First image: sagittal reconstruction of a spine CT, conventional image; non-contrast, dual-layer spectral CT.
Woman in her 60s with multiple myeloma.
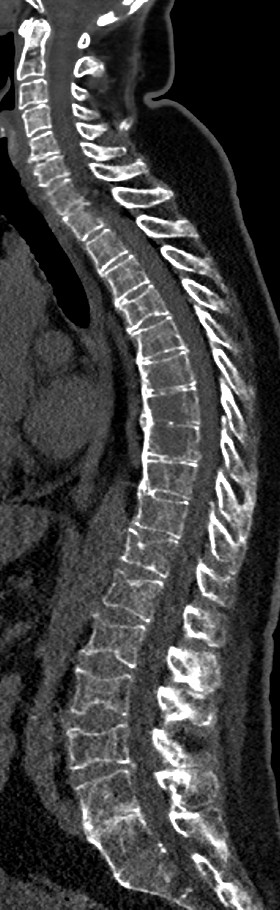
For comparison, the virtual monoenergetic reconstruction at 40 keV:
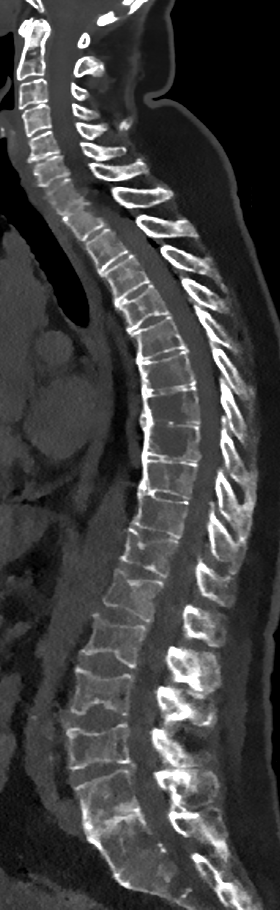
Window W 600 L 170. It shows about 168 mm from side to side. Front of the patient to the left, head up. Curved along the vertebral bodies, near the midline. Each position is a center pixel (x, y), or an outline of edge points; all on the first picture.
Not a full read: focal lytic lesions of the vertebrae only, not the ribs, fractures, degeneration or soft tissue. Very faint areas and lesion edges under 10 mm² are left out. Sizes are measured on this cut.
Levels shown: C1 to L5.
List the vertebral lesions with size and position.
12 x 6 mm focal lytic lesion, at center (32, 53). Focal lytic lesion, 5 x 3 mm, at center (96, 253). Focal lytic lesion, 11 x 6 mm, seen as 2 separate areas, of which the first was measured, center (135, 311) and center (147, 303). 7 x 6 mm focal lytic lesion, at center (156, 346). 7 x 3 mm focal lytic lesion, at center (173, 340). Focal lytic lesion, 24 x 17 mm, seen as 2 separate areas, of which the first was measured, outline (155, 427) (180, 428) (187, 437) (185, 451) (181, 455) (168, 455) (162, 453) (153, 439) and outline (176, 393) (181, 393) (180, 399) (182, 402) (180, 404) (180, 410) (186, 415) (186, 418) (181, 422) (154, 418) (153, 410) (148, 400) (150, 398) (169, 396). Focal lytic lesion, 13 x 10 mm, seen as 2 separate areas, of which the first was measured, center (156, 474) and center (173, 476). 18 x 10 mm focal lytic lesion, at center (150, 510). 16 x 9 mm focal lytic lesion, at center (82, 747). Focal lytic lesion, 9 x 5 mm, at center (119, 747). 21 x 16 mm focal lytic lesion, seen as 2 separate areas, of which the first was measured, center (120, 790) and center (96, 801). Focal lytic lesion, 12 x 7 mm, at center (146, 839). 6 x 3 mm focal lytic lesion, at center (212, 813).
In all, 13 focal lytic lesions on this image. Largest: 24 x 17 mm.